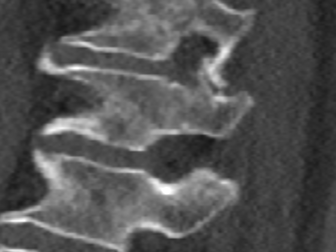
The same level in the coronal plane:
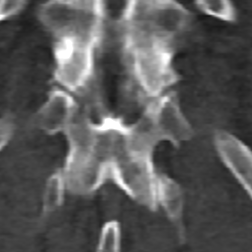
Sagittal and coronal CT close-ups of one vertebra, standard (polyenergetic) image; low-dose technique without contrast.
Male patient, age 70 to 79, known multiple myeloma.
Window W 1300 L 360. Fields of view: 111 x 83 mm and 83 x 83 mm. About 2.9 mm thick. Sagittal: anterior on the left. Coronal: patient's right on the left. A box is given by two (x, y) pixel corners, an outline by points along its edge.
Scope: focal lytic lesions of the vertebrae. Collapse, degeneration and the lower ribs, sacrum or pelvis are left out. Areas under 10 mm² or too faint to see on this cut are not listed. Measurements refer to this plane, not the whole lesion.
Thoracic and lumbar spine.
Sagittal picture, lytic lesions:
- 0.9 x 0.5 cm osteolytic lesion, at (207, 108)-(230, 129).
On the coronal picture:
0.8 x 0.4 cm osteolytic lesion, at (46, 104)-(63, 126).
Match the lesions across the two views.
The lesion at (207, 108)-(230, 129) (sagittal) is the one at (46, 104)-(63, 126) (coronal): 8 mm front to back, 6 mm side to side, 7 mm tall.